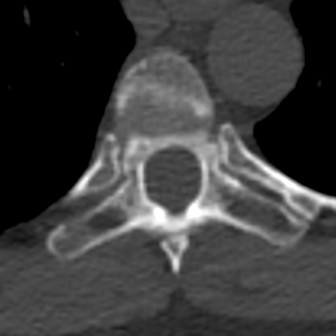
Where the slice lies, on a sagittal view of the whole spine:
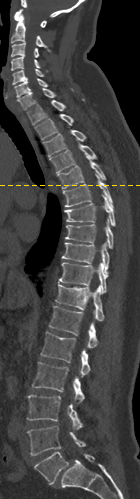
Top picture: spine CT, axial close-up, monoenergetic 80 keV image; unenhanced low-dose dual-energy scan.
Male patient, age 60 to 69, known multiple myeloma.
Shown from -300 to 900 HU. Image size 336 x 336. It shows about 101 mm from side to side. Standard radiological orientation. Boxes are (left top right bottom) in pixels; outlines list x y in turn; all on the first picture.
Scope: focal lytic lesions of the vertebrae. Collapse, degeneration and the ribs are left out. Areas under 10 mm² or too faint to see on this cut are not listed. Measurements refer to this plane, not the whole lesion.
Levels in the slice: T5 and T6.
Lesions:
No lytic lesion was outlined on this cut.